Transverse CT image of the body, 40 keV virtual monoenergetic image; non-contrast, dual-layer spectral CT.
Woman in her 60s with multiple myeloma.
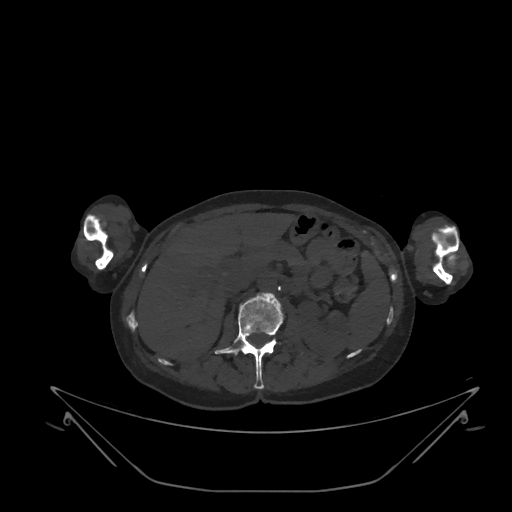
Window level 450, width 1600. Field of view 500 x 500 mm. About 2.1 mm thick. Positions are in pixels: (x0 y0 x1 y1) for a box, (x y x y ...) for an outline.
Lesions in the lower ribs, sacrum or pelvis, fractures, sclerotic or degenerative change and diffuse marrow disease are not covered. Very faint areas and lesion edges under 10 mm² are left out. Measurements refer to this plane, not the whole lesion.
Lumbar spine.
Vertebra: (215 294 283 388).
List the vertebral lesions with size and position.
No lytic lesion was outlined on this cut.